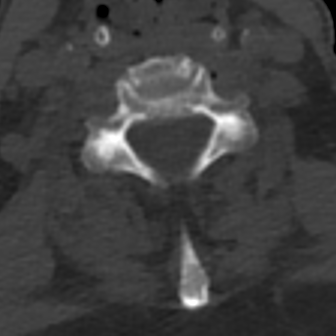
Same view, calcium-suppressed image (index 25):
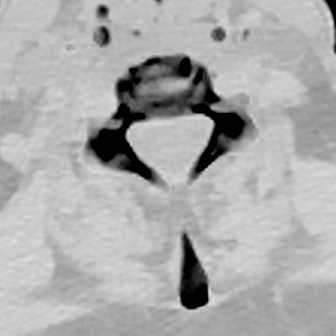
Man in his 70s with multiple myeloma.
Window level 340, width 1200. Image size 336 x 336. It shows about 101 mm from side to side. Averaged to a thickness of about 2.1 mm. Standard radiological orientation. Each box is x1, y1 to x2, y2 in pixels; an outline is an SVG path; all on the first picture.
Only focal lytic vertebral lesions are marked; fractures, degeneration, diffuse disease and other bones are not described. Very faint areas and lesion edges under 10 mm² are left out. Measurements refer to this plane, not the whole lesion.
First image: spine CT, axial close-up, monoenergetic 80 keV image; low-dose, no contrast.
Cervical spine.
The vertebra's cross-section is at x1=81 y1=68 x2=258 y2=184.
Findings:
No lytic lesion was outlined on this cut.